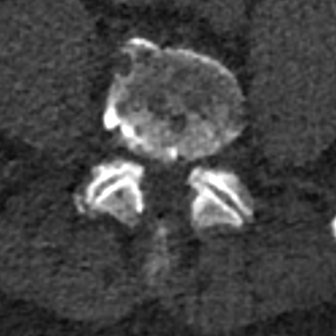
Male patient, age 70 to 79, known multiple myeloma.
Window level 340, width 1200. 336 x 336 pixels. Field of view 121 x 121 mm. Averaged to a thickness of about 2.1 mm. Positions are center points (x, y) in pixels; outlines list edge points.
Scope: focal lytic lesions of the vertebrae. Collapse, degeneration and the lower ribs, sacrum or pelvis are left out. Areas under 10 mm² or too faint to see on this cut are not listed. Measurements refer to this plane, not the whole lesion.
Transverse CT image centered on the spine, standard (polyenergetic) image; non-contrast, dual-layer spectral CT.
Lumbar spine.
Levels in the slice: L4 and L5.
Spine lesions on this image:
Focal osteolytic lesion, 7 mm, at center (125, 64).
Focal osteolytic lesion, 17 mm, outline (159, 93) (163, 95) (165, 106) (172, 114) (184, 115) (187, 118) (186, 125) (180, 131) (172, 129) (172, 124) (167, 117) (159, 119) (148, 108) (148, 99).